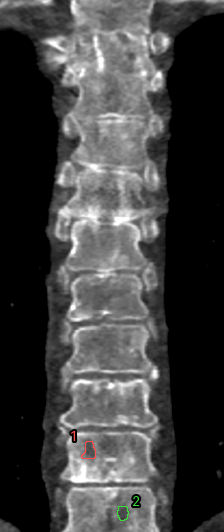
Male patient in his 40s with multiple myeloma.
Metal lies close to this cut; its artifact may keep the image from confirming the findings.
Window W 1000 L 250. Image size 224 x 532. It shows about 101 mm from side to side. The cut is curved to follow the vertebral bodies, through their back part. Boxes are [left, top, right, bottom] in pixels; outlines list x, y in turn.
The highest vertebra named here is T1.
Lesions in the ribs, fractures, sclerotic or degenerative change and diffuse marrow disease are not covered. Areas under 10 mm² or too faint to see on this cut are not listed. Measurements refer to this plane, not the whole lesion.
Spine CT, coronal reformat, standard (polyenergetic) image; non-contrast, dual-layer spectral CT.
Vertebrae in view: T1 to T11.
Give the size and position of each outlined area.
1. 0.8 x 0.6 cm lytic lesion, at [82, 442, 94, 457].
2. 0.6 x 0.4 cm lytic lesion, at [118, 507, 127, 519].